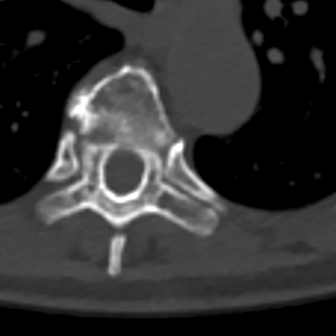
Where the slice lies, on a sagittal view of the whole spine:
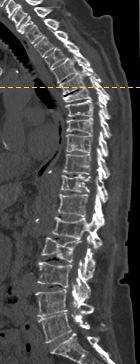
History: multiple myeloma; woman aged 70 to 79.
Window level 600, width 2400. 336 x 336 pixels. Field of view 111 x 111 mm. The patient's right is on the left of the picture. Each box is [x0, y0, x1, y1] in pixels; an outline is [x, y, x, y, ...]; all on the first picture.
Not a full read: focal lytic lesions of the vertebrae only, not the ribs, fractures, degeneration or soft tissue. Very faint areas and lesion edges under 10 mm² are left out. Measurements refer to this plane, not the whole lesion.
First image: transverse CT image centered on the spine, 40 keV virtual monoenergetic image; low-dose, no contrast.
The slice cuts parts of T5 and T6.
Spine lesions on this image:
- Lytic lesion, 5 x 4 mm, at [118, 79, 131, 92].